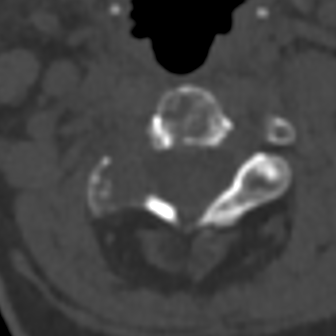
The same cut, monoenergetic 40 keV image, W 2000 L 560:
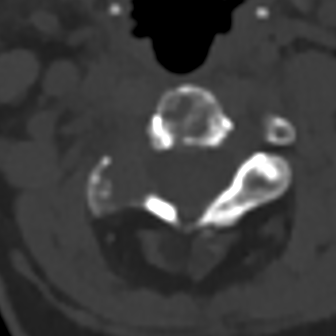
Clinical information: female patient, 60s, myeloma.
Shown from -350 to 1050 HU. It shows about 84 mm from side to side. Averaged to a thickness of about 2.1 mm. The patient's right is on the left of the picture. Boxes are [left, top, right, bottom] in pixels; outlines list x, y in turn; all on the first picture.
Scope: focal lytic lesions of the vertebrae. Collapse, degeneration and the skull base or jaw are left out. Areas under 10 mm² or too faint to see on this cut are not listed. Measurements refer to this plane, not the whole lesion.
First image: spine CT, axial close-up, conventional image; non-contrast, dual-layer spectral CT.
The slice cuts parts of C2 and C3.
Vertebra: [88, 84, 294, 225].
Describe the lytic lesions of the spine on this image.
7 mm focal osteolytic lesion, outline [183, 99, 190, 100, 190, 109, 178, 121, 167, 117].